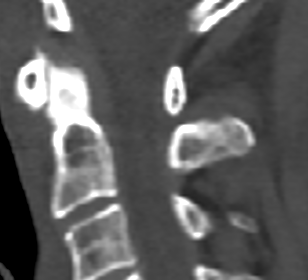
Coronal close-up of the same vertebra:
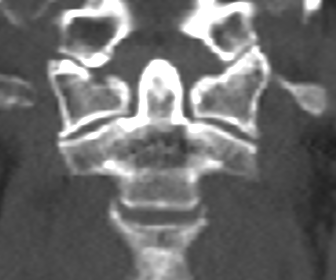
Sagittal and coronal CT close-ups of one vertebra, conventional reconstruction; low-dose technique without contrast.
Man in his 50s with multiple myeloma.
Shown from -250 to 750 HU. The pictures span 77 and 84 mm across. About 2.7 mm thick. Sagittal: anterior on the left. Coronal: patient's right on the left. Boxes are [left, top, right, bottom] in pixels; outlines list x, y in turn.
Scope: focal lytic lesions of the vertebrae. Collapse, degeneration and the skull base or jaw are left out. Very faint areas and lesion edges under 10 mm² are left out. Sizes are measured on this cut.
The pictures show the cervical spine.
The pictures are centered on C2. Neighbors in view: C1, C3 and C4.
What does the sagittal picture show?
10 x 5 mm osteolytic lesion, outline [75, 127, 83, 135, 82, 144, 76, 148, 83, 157, 78, 164, 72, 165, 65, 144].
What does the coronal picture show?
5 x 3 mm osteolytic lesion, at [74, 154, 90, 168]. 16 x 9 mm osteolytic lesion, outline [178, 127, 193, 148, 179, 165, 163, 167, 160, 162, 142, 165, 128, 150, 133, 142, 158, 137].
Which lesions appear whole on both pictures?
The lesion at [65, 127, 83, 165] (sagittal) is the one at [128, 127, 193, 167] (coronal): 5 mm front to back, 16 mm side to side, 10 mm tall.